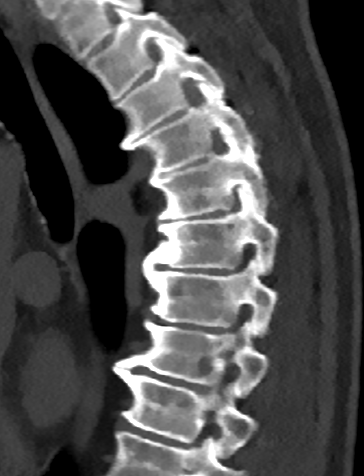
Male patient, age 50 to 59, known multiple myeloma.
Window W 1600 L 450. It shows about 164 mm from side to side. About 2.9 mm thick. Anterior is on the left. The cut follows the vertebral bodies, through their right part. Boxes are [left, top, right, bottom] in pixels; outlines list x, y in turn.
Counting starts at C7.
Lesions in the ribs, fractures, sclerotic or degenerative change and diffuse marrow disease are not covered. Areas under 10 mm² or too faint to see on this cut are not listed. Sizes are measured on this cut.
Sagittal CT reformat of the spine, virtual monoenergetic reconstruction at 40 keV; unenhanced low-dose dual-energy scan.
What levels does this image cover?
Vertebrae in view: C7 to T10.
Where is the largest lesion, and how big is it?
10 mm osteolytic lesion, at [198, 355, 212, 376].